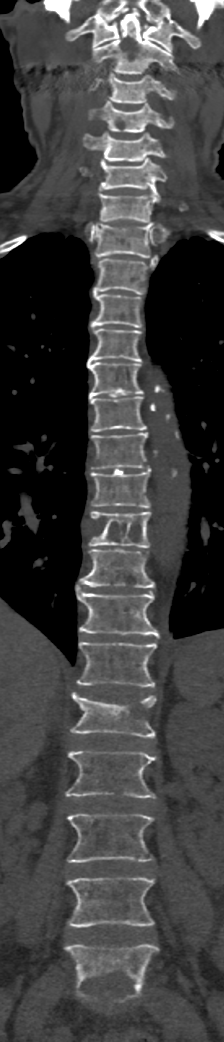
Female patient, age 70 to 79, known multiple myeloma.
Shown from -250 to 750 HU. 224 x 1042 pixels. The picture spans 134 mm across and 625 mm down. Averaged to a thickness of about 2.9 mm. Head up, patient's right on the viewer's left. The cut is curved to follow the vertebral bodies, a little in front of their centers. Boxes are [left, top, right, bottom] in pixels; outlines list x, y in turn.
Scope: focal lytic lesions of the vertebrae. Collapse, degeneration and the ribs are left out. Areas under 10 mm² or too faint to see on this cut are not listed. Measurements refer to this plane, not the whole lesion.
Spine CT, coronal reformat, standard (polyenergetic) image; unenhanced low-dose dual-energy scan.
Levels shown: C1 to L5.
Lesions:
- 16 by 11 mm focal osteolytic lesion, at [119, 36, 140, 61]; attenuation near 60 HU.
- 8 by 6 mm focal osteolytic lesion, at [115, 117, 125, 129].
- 6 by 3 mm focal osteolytic lesion, at [104, 230, 113, 235].
- 6 by 3 mm focal osteolytic lesion, at [116, 238, 124, 243].
- 5 by 3 mm focal osteolytic lesion, at [130, 277, 137, 282].
- 11 by 5 mm focal osteolytic lesion, at [117, 311, 134, 319].
- 13 by 6 mm focal osteolytic lesion, at [115, 339, 132, 353].
- 8 by 5 mm focal osteolytic lesion, in 2 parts (size of the first), [116, 368, 123, 380] and [125, 369, 129, 379].
- 4 by 3 mm focal osteolytic lesion, at [94, 460, 100, 465].
- 14 by 10 mm focal osteolytic lesion, in 3 parts (size of the first), [108, 521, 126, 541], [129, 524, 141, 541] and [95, 516, 106, 535]; attenuation near 40 HU.
- 4 by 4 mm focal osteolytic lesion, at [99, 569, 105, 575].
- 12 by 7 mm focal osteolytic lesion, at [117, 571, 136, 586]; attenuation near 30 HU.
- 8 by 4 mm focal osteolytic lesion, at [109, 665, 115, 678].
- 12 by 10 mm focal osteolytic lesion, at [129, 703, 145, 719]; attenuation near 50 HU.
- 6 by 3 mm focal osteolytic lesion, at [93, 819, 98, 827].
- 10 by 8 mm focal osteolytic lesion, at [96, 832, 108, 847]; attenuation near 20 HU.
- 5 by 3 mm focal osteolytic lesion, at [122, 905, 128, 911].
- 28 by 9 mm focal osteolytic lesion, at [85, 970, 130, 987]; attenuation near 50 HU.